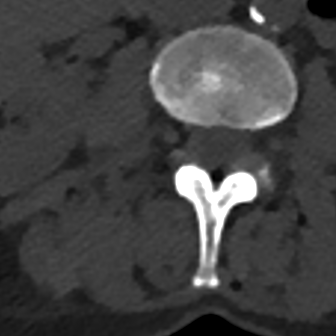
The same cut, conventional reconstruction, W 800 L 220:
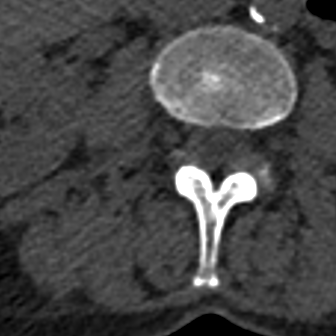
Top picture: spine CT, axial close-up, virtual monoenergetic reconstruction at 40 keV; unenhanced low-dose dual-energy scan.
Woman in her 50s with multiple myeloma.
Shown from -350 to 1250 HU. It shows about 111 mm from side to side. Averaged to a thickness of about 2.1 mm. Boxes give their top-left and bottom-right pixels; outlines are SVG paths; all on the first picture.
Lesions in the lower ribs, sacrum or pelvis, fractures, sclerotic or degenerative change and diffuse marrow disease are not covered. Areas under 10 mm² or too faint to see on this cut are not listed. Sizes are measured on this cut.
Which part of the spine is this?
Lumbar spine.
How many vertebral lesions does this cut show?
No lytic lesion was outlined on this cut.